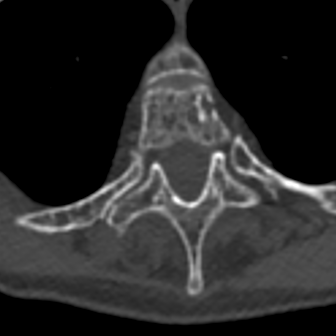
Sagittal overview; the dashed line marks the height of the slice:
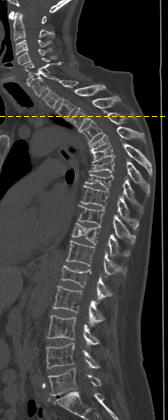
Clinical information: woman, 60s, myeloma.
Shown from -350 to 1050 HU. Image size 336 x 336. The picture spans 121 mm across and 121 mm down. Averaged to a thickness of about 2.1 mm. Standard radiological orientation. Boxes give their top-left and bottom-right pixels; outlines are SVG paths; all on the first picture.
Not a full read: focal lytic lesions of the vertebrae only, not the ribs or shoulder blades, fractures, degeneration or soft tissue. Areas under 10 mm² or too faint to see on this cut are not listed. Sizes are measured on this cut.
First image: transverse CT image centered on the spine, standard (polyenergetic) image; low-dose technique without contrast.
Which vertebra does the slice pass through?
Levels in the slice: T2, T3 and T4.
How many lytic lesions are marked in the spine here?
Two focal osteolytic lesions.
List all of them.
- 6 x 4 mm focal osteolytic lesion, at x1=180 y1=56 x2=195 y2=68.
- 6 x 4 mm focal osteolytic lesion, in 3 parts (size of the first), x1=163 y1=114 x2=176 y2=128, x1=201 y1=99 x2=211 y2=111 and x1=188 y1=111 x2=198 y2=122.